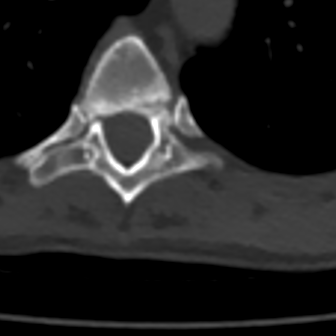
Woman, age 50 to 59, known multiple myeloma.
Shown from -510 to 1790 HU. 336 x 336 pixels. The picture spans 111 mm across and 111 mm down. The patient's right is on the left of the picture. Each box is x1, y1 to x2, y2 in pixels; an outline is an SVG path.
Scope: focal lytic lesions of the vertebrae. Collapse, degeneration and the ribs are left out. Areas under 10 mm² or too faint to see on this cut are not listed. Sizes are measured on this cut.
Transverse CT image centered on the spine, virtual monoenergetic reconstruction at 40 keV; unenhanced low-dose dual-energy scan.
The slice lies in the thoracic spine.
Lesions:
No lytic lesion is recorded on this cut.